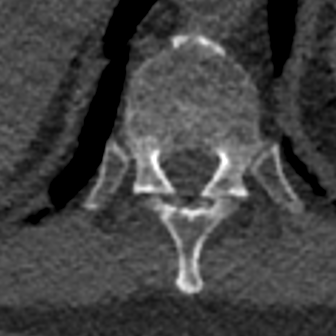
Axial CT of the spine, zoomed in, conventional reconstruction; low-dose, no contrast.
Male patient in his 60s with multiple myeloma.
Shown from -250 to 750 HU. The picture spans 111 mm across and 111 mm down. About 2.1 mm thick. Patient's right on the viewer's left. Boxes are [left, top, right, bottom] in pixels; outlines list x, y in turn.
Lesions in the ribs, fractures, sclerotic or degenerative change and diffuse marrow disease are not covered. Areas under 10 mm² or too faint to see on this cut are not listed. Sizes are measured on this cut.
Region: thoracic spine.
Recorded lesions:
- Focal lytic lesion, 15 x 7 mm, at [202, 62, 244, 83].
- Focal lytic lesion, 6 x 3 mm, at [231, 127, 244, 140].